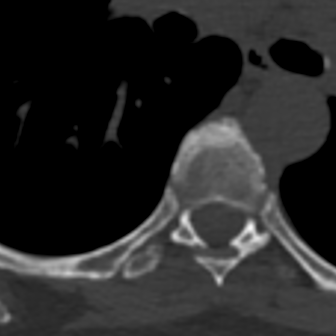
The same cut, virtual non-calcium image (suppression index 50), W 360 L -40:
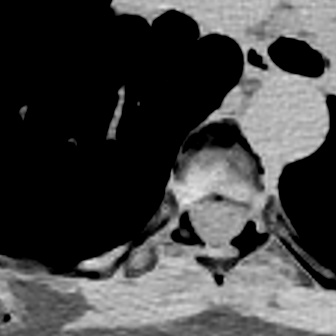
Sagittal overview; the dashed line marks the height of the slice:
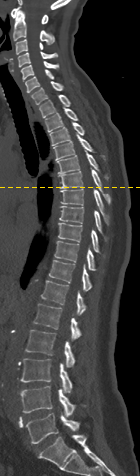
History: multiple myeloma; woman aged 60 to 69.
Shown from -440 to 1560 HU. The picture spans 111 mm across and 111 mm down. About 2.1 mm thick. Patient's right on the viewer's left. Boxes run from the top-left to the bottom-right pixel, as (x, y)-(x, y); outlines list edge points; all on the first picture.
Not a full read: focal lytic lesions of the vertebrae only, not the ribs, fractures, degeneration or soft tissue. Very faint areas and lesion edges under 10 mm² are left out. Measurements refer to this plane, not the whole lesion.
Top picture: transverse CT image centered on the spine, standard (polyenergetic) image; non-contrast, dual-layer spectral CT.
Levels in the slice: T6 and T7.
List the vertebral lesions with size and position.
No focal lytic lesion is marked on this image.